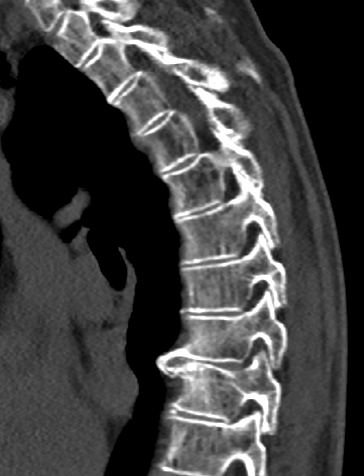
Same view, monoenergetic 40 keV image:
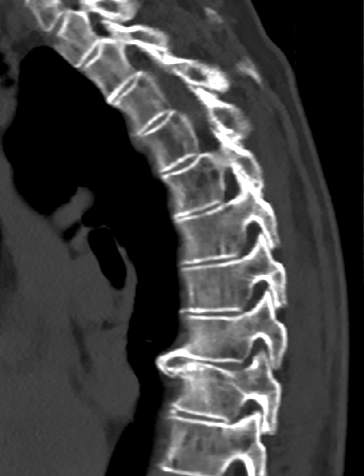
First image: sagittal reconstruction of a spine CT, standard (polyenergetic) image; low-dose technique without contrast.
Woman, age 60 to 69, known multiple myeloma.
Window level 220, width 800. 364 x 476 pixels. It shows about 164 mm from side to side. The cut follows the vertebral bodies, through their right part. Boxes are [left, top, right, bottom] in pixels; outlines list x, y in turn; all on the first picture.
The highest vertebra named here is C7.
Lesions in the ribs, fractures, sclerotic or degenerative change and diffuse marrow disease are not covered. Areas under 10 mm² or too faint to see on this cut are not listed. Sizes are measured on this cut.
Vertebrae in view: C7 to T10.
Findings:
6 mm lytic lesion, at [70, 44, 80, 55].
9 mm lytic lesion, at [104, 72, 119, 91].
6 mm lytic lesion, at [190, 71, 203, 79].
15 mm lytic lesion, outline [162, 129, 169, 130, 174, 140, 179, 141, 184, 149, 184, 152, 172, 161, 168, 161, 164, 156, 164, 153, 167, 150, 162, 148, 164, 143, 157, 133].
10 mm lytic lesion, in 3 parts (size of the first), [188, 170, 208, 189], [201, 159, 210, 166] and [211, 170, 218, 179].
9 mm lytic lesion, at [222, 346, 240, 357].
5 mm lytic lesion, at [210, 445, 220, 454].